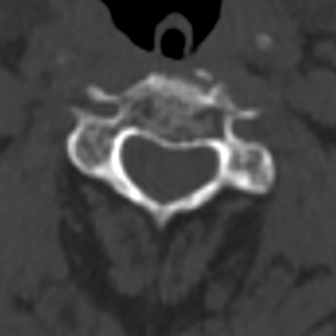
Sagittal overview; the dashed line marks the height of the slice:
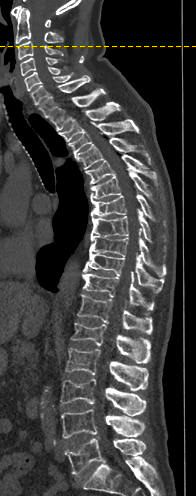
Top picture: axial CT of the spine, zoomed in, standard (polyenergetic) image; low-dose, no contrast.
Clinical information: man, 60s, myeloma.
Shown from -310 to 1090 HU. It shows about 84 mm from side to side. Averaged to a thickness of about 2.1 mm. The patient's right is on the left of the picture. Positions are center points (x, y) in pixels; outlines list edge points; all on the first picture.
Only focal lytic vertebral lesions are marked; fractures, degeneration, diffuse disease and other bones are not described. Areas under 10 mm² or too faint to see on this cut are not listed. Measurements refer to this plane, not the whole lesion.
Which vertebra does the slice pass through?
Level: C3.
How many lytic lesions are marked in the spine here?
Three focal lytic lesions.
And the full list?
7 mm focal lytic lesion, at center (142, 111).
6 mm focal lytic lesion, at center (179, 134).
8 mm focal lytic lesion, at center (209, 122).